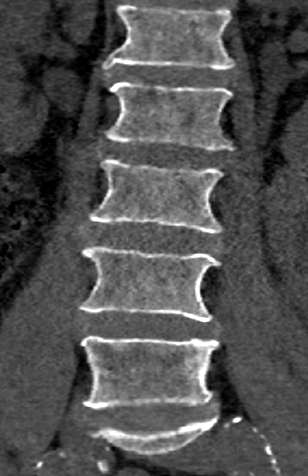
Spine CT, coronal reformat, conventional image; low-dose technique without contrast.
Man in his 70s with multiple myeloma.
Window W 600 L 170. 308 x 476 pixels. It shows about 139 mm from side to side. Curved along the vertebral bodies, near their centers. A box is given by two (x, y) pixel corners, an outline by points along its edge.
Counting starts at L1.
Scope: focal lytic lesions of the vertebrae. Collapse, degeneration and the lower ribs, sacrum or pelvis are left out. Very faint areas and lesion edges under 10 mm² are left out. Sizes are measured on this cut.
The image shows L1 to L5.
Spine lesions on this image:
No focal lytic lesion is marked on this image.